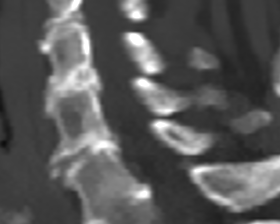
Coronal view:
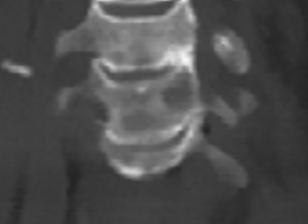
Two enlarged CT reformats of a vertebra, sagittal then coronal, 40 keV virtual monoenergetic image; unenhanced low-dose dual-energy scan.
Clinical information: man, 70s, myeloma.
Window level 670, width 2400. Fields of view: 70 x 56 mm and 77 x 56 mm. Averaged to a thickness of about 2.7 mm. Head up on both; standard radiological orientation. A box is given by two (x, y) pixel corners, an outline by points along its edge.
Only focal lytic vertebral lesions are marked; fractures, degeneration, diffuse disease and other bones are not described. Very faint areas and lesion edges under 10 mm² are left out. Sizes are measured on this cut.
Region: cervical spine.
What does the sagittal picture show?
8 mm focal lytic lesion, at (60, 105)-(81, 137).
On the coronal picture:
Focal lytic lesion, 8 mm, at (162, 80)-(191, 110).
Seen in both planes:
The lesion at (60, 105)-(81, 137) (sagittal) is the one at (162, 80)-(191, 110) (coronal): 5 mm front to back, 7 mm side to side, 8 mm tall.